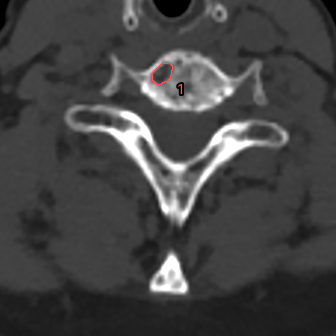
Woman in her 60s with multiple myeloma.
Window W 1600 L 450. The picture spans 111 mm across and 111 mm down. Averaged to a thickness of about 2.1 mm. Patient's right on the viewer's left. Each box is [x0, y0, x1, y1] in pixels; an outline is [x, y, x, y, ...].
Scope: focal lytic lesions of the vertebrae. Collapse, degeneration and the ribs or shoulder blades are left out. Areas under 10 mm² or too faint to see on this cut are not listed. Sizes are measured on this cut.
Transverse CT image centered on the spine, monoenergetic 40 keV image; low-dose technique without contrast.
Region: cervical and thoracic spine.
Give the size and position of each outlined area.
1. Osteolytic lesion, 8 by 5 mm, at [153, 64, 171, 83].